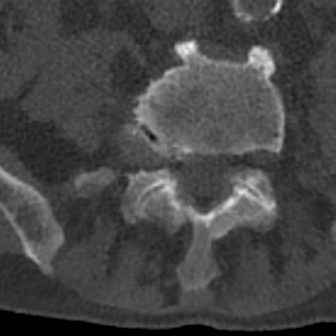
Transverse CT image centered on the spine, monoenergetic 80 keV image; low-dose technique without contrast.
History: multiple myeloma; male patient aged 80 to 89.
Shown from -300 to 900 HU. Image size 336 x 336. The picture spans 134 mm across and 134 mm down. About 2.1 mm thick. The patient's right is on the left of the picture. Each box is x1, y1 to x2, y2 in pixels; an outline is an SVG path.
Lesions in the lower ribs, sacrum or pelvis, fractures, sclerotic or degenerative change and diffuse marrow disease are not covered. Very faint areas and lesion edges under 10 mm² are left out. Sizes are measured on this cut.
The slice lies in the lumbar spine.
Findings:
No lytic lesion was outlined on this cut.